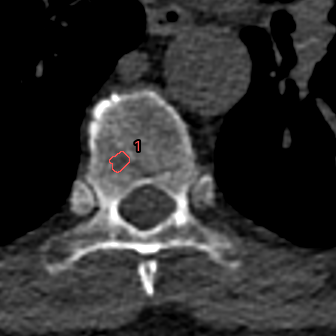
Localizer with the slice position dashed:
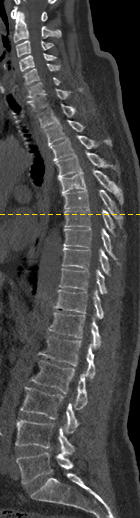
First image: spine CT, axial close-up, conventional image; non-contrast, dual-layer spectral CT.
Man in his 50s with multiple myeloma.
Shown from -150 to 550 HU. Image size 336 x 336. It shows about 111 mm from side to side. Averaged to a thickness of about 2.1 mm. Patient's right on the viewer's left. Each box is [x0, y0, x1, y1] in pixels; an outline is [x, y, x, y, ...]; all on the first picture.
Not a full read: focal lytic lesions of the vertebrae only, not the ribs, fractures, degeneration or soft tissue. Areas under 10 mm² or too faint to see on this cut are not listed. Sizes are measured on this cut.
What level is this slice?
Levels in the slice: T6 and T7.
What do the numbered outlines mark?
1. Lytic lesion, 7 x 5 mm, at [110, 152, 128, 171].